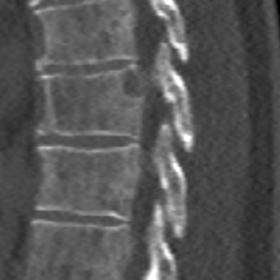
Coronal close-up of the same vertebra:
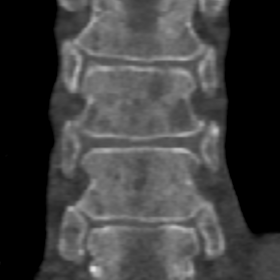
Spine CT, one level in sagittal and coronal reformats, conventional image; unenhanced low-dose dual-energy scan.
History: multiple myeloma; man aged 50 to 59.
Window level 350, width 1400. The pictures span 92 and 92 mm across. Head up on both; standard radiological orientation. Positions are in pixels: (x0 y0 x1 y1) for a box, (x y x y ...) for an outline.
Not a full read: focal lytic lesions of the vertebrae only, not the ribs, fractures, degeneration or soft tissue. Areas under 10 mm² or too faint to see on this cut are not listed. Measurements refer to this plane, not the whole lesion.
Region: thoracic spine.
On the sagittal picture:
- Focal lytic lesion, 14 mm, at (53 83 69 124).
- Focal lytic lesion, 8 mm, at (126 70 136 94).
- Focal lytic lesion, partly visible, at (58 265 71 279).
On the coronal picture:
- Focal lytic lesion, 8 mm, at (149 75 162 99).
- Focal lytic lesion, 9 mm, at (171 101 190 127).
- Focal lytic lesion, 10 mm, at (135 159 145 189).
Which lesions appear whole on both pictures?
The lesion at (126 70 136 94) (sagittal) is the one at (149 75 162 99) (coronal): 3 mm front to back, 4 mm side to side, 8 mm tall.